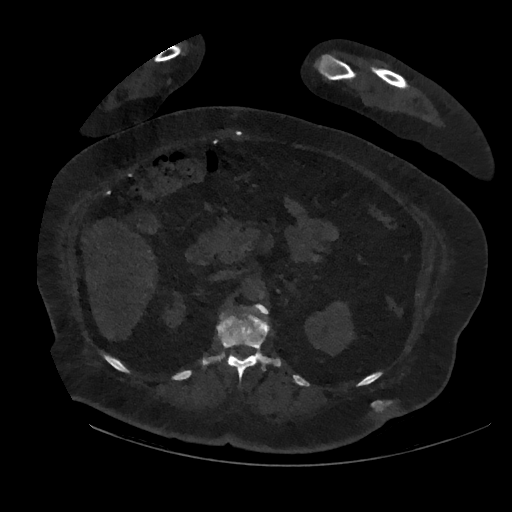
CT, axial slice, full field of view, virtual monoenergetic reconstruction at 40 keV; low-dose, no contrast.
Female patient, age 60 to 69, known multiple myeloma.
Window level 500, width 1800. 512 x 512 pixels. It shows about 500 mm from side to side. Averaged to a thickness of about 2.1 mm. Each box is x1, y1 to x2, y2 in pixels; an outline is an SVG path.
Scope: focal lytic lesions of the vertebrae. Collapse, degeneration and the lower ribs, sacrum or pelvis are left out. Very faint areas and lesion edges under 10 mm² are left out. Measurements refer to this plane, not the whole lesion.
Lumbar spine.
The vertebra's cross-section is at x1=202 y1=316 x2=280 y2=378.
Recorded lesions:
No lytic lesion was outlined on this cut.